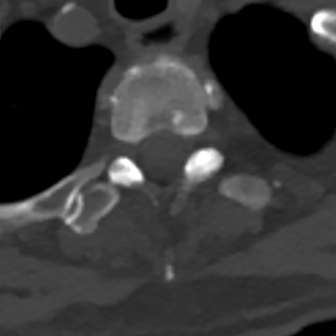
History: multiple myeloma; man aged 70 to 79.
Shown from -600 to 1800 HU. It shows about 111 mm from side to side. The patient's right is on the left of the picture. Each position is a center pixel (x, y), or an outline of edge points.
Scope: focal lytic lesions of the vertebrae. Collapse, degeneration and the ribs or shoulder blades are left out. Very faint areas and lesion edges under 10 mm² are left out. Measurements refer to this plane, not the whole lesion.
Spine CT, axial close-up, monoenergetic 40 keV image; unenhanced low-dose dual-energy scan.
Thoracic spine.
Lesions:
No lytic lesion was outlined on this cut.